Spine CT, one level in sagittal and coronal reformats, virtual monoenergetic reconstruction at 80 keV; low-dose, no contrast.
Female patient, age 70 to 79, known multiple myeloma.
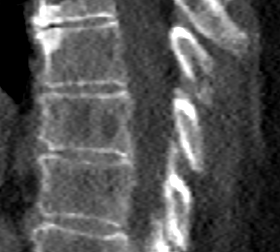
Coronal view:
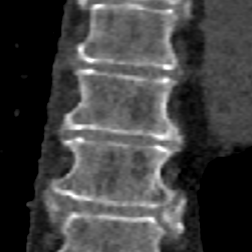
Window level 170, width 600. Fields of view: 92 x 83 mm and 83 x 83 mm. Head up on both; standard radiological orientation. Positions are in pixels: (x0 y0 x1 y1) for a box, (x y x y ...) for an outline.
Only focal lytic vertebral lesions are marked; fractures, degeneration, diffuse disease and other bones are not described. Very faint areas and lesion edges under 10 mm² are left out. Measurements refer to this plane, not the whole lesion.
The pictures show the thoracic spine.
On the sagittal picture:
[{"label": "focal osteolytic lesion", "size": "6 by 5 mm", "location": "(101 119 115 138)"},
{"label": "focal osteolytic lesion", "size": "6 by 4 mm", "location": "(75 170 88 187)"}]
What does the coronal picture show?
[{"label": "focal osteolytic lesion", "size": "7 by 4 mm", "location": "(129 101 143 120)"},
{"label": "focal osteolytic lesion", "size": "5 by 4 mm", "location": "(134 152 145 165)"}]
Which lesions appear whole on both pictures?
Sagittal (101 119 115 138) matches coronal (129 101 143 120); AP 5 mm, transverse 5 mm, craniocaudal 6 mm.